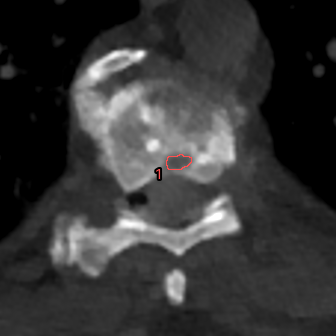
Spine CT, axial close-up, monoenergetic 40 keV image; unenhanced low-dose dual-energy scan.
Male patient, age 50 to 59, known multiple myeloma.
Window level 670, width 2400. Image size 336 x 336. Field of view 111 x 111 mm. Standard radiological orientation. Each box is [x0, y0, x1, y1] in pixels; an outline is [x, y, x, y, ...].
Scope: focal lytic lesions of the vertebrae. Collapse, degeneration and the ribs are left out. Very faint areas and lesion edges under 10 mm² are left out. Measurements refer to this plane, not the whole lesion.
Thoracic spine.
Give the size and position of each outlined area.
1. Lytic lesion, 8 x 4 mm, at [167, 155, 190, 168].